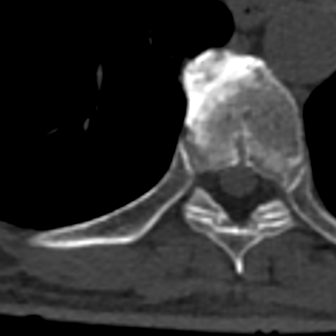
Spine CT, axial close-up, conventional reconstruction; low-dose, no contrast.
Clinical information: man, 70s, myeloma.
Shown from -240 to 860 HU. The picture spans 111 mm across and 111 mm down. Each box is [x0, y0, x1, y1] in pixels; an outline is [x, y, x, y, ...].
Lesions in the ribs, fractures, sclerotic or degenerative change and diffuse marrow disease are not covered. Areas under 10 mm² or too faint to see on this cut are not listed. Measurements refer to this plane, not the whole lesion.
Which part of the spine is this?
The slice lies in the thoracic spine.
The vertebra's cross-section is at [184, 52, 303, 270].
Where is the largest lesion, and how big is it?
No lytic lesion was outlined on this cut.